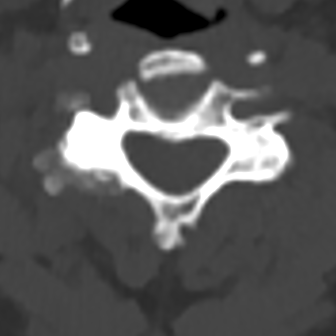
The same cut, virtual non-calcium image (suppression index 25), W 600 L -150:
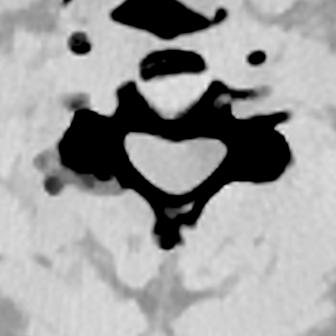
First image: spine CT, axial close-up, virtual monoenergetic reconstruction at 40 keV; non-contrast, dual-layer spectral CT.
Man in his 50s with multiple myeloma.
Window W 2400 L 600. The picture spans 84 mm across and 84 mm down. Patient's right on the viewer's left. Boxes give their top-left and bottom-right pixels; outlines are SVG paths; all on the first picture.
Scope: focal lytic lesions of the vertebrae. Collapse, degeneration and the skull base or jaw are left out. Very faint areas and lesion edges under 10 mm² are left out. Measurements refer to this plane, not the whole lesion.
The slice lies in the cervical spine.
The slice cuts parts of C3 and C4.
Lesions:
No lytic lesion is recorded on this cut.